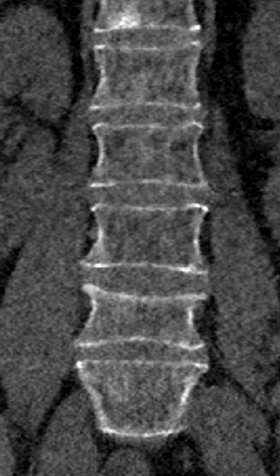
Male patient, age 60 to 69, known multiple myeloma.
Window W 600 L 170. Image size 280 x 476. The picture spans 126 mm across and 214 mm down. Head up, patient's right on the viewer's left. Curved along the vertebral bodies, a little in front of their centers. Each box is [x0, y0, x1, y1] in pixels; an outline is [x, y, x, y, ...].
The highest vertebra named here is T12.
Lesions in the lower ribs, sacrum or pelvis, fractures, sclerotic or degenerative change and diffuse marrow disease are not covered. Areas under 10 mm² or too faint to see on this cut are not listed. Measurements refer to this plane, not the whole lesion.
Coronal CT reformat of the spine, conventional image; unenhanced low-dose dual-energy scan.
Vertebrae in view: T12 to L5.
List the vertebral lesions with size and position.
Focal lytic lesion, 9 x 7 mm, at [110, 131, 127, 148]; mean about 0 HU. Focal lytic lesion, 10 x 4 mm, at [170, 141, 192, 149]. 10 x 3 mm focal lytic lesion, at [98, 388, 108, 408].
Summary: three focal lytic lesions.